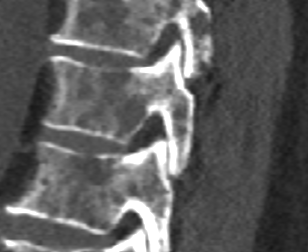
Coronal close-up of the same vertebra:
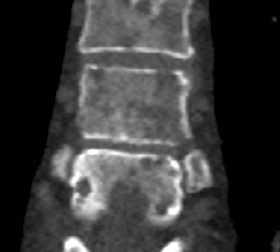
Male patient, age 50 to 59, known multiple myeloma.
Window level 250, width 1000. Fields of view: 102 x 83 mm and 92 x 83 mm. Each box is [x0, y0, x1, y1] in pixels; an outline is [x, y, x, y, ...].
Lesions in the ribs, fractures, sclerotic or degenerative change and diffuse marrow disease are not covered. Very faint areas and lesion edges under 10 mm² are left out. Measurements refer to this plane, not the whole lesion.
Sagittal and coronal CT close-ups of one vertebra, conventional image; low-dose technique without contrast.
Thoracic spine.
The pictures are centered on T10. Neighbors in view: T9, T11 and T12.
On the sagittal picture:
Lytic lesion, partly shown, outline [93, 0, 122, 0, 128, 10, 122, 24, 127, 28, 120, 28, 117, 33, 108, 33, 102, 21, 96, 21, 90, 26, 82, 26, 78, 22, 78, 15, 91, 7, 95, 3]; about 60 HU inside. 8 x 6 mm lytic lesion, outline [197, 13, 203, 13, 210, 25, 210, 30, 201, 36, 194, 32, 190, 21]. 24 x 19 mm lytic lesion, outline [113, 69, 125, 69, 130, 74, 130, 79, 123, 88, 128, 97, 147, 99, 142, 108, 144, 115, 132, 130, 120, 137, 116, 136, 119, 121, 115, 114, 116, 107, 112, 104, 104, 109, 102, 115, 88, 117, 87, 126, 78, 124, 79, 117, 88, 114, 93, 106, 101, 101, 104, 91, 102, 73, 108, 73]; about 70 HU inside. Lytic lesion, 7 x 5 mm, at [78, 81, 93, 99]. Lytic lesion, 16 x 12 mm, outline [86, 155, 94, 155, 99, 160, 112, 162, 112, 164, 103, 166, 109, 170, 109, 176, 102, 184, 85, 181, 84, 190, 75, 190, 78, 184, 83, 182, 83, 175, 72, 172, 75, 166, 71, 157]; about 40 HU inside.
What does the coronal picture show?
Partly shown lytic lesion, in 3 parts, outline [165, 0, 178, 2, 182, 15, 180, 30, 170, 30, 164, 24, 151, 22, 162, 12, 161, 4], [116, 33, 137, 46] and [135, 0, 149, 13]; about 70 HU inside. Lytic lesion, 6 x 4 mm, at [91, 69, 103, 84]. Lytic lesion, 24 x 18 mm, outline [157, 71, 169, 71, 176, 77, 179, 91, 172, 109, 179, 117, 182, 139, 146, 136, 146, 129, 153, 128, 156, 121, 151, 117, 137, 117, 138, 112, 127, 107, 130, 102, 143, 102, 147, 105, 154, 103, 153, 92, 156, 89]; about 80 HU inside. Lytic lesion, 5 x 4 mm, at [76, 182, 87, 195].
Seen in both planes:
Sagittal [78, 69, 147, 137] matches coronal [127, 71, 182, 140]; AP 23 mm, transverse 18 mm, craniocaudal 23 mm.